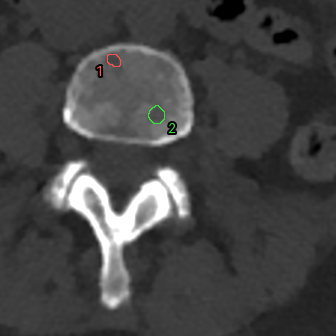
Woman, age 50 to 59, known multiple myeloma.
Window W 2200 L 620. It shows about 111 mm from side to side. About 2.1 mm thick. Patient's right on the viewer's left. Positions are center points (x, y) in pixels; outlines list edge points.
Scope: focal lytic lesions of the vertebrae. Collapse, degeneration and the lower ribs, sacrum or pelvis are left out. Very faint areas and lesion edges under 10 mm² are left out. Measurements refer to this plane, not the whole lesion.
Axial CT of the spine, zoomed in, virtual monoenergetic reconstruction at 40 keV; low-dose technique without contrast.
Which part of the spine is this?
The slice lies in the lumbar spine.
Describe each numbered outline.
1. Lytic lesion, 5 x 3 mm, at center (113, 60).
2. Lytic lesion, 6 x 5 mm, at center (156, 114).